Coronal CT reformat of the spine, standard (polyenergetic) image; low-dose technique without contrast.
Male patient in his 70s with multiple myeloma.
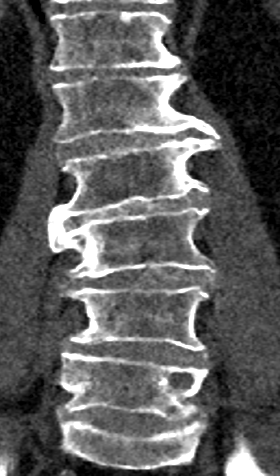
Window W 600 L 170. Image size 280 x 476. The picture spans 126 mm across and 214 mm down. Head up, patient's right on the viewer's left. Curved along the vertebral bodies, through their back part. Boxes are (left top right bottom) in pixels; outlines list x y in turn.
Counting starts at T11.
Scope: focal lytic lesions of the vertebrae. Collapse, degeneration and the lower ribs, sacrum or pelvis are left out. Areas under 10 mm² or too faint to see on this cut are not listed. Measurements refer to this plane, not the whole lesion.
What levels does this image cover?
Levels shown: T11 to L5.
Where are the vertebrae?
T11: (53 0 169 2); T12: (50 11 179 69); L1: (53 73 216 142); L2: (52 138 218 219); L3: (48 208 212 277); L4: (66 287 208 351); L5: (61 352 206 419)
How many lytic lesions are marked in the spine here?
One osteolytic lesion.
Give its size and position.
- 12 by 7 mm osteolytic lesion, at (168 373 193 388).